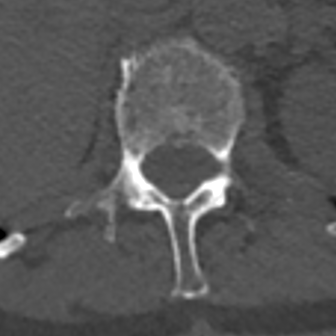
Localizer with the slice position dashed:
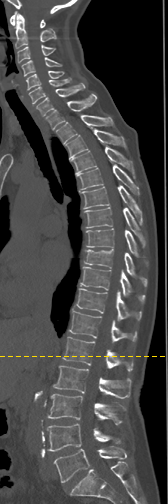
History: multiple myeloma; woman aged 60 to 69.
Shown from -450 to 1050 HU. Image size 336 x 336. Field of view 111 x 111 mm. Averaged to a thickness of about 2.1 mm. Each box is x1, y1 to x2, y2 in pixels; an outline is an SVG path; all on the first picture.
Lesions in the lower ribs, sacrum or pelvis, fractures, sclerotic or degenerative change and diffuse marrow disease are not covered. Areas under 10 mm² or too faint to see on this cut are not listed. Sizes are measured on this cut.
Top picture: spine CT, axial close-up, standard (polyenergetic) image; low-dose technique without contrast.
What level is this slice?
This is L1.
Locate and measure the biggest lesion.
No lytic lesion is recorded on this cut.